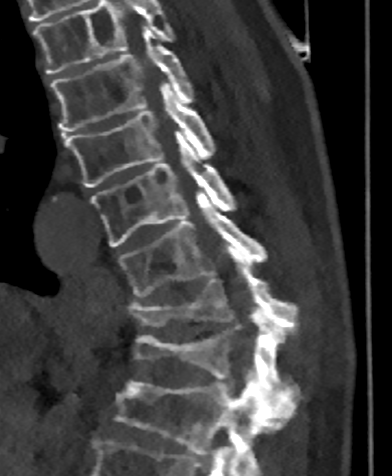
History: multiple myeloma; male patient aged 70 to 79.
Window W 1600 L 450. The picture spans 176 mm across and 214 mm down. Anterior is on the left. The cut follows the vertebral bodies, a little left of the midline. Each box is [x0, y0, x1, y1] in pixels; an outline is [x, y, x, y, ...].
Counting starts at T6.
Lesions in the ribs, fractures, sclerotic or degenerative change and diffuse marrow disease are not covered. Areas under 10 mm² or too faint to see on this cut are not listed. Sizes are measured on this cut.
Sagittal CT reformat of the spine, 40 keV virtual monoenergetic image; low-dose technique without contrast.
Levels shown: T6 to L3.
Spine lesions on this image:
[{"label": "focal lytic lesion", "size": "partly shown", "location": "[36, 0, 52, 13]"},
{"label": "focal lytic lesion", "size": "17 by 11 mm", "location": "in 3 parts (size of the first), [62, 17, 87, 55], [90, 8, 113, 44] and outline [47, 30, 52, 32, 54, 45, 60, 49, 59, 52, 63, 55, 60, 64, 56, 64, 50, 54, 51, 48, 44, 38, 44, 33]"},
{"label": "focal lytic lesion", "size": "7 by 4 mm", "location": "[155, 15, 163, 29]"},
{"label": "focal lytic lesion", "size": "8 by 6 mm", "location": "in 2 parts (size of the first), [70, 105, 84, 120] and [73, 87, 82, 97]"},
{"label": "focal lytic lesion", "size": "15 by 8 mm", "location": "[103, 75, 126, 102]"},
{"label": "focal lytic lesion", "size": "25 by 17 mm", "location": "outline [114, 140, 121, 140, 128, 159, 123, 162, 110, 164, 106, 168, 100, 167, 98, 169, 100, 173, 96, 177, 90, 178, 85, 166, 85, 157, 79, 151, 76, 142, 83, 143, 88, 147, 97, 148, 102, 155, 106, 155, 107, 151, 112, 148]"},
{"label": "focal lytic lesion", "size": "20 by 9 mm", "location": "in 3 parts (size of the first), outline [111, 196, 117, 198, 119, 213, 123, 220, 122, 224, 124, 229, 119, 237, 113, 232, 107, 214, 101, 208, 99, 202, 103, 197, 109, 198], [125, 187, 141, 202] and [129, 208, 143, 216]"},
{"label": "focal lytic lesion", "size": "8 by 6 mm", "location": "[154, 168, 166, 184]"},
{"label": "focal lytic lesion", "size": "14 by 12 mm", "location": "[148, 250, 176, 277]"},
{"label": "focal lytic lesion", "size": "13 by 9 mm", "location": "in 3 parts (size of the first), [125, 400, 151, 420], [187, 405, 210, 421] and [166, 405, 184, 425]"},
{"label": "focal lytic lesion", "size": "partly shown", "location": "in 2 parts, [124, 461, 158, 475] and [103, 452, 127, 472]"}]